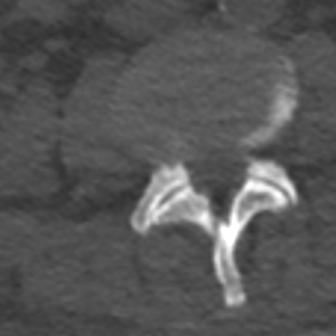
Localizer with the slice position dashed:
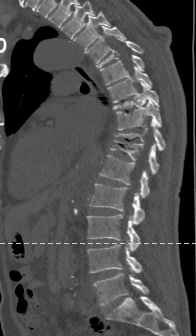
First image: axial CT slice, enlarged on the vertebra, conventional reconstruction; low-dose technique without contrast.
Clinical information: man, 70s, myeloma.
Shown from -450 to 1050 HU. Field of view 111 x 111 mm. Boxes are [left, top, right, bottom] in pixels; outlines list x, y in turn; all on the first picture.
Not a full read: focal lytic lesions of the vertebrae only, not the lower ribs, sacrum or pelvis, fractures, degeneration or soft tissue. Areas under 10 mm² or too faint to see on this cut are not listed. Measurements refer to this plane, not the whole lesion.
Levels in the slice: L3 and L4.
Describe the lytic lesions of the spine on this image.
No lytic lesion is recorded on this cut.